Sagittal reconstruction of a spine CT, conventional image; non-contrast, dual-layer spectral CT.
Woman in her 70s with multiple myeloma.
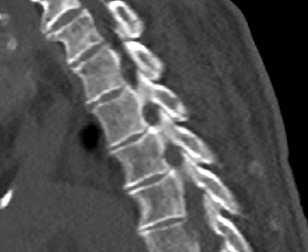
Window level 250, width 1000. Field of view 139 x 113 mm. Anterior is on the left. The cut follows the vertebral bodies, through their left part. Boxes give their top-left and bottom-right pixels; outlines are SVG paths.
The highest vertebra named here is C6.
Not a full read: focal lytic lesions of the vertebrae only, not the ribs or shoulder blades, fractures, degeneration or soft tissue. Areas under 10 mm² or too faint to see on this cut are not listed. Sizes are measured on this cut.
The image shows C6 to T5.
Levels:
C6: x1=32 y1=0 x2=80 y2=31
C7: x1=49 y1=0 x2=141 y2=63
T1: x1=72 y1=42 x2=163 y2=103
T2: x1=92 y1=73 x2=184 y2=146
T3: x1=111 y1=111 x2=212 y2=186
T4: x1=129 y1=154 x2=236 y2=229
T5: x1=142 y1=196 x2=250 y2=251
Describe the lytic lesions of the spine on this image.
[{"label": "focal lytic lesion", "size": "4 by 3 mm", "location": "x1=133 y1=165 x2=140 y2=173"},
{"label": "focal lytic lesion", "size": "6 by 4 mm", "location": "x1=183 y1=224 x2=193 y2=236"}]